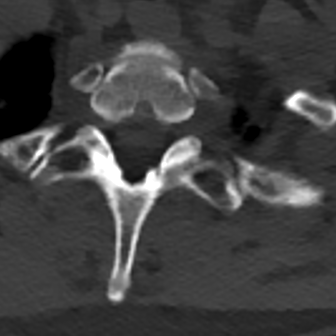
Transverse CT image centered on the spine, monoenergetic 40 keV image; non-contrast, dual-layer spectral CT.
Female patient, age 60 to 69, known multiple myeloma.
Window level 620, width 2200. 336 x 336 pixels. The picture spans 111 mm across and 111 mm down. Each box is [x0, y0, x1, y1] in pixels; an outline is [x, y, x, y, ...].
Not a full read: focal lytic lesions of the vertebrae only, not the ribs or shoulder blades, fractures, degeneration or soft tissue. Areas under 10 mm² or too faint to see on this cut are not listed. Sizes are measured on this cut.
Cervical and thoracic spine.
Lesions:
| Finding | Size | Location |
|---|---|---|
| focal osteolytic lesion | 0.9 x 0.6 cm | [58, 150, 84, 169] |